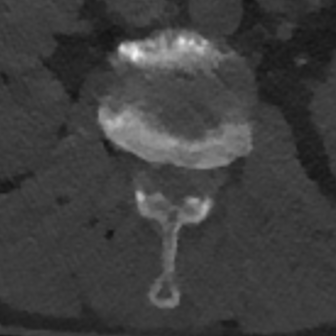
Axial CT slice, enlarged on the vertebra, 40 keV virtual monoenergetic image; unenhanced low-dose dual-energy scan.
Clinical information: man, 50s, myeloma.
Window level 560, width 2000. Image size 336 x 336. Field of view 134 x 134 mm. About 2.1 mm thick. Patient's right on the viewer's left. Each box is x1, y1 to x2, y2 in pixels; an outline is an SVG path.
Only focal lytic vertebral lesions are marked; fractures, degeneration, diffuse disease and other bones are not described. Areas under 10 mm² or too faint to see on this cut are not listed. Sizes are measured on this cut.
Region: lumbar spine.
Findings:
| Label | Size on this cut | Position |
|---|---|---|
| focal lytic lesion | 8 x 6 mm | x1=157 y1=281 x2=171 y2=297 |